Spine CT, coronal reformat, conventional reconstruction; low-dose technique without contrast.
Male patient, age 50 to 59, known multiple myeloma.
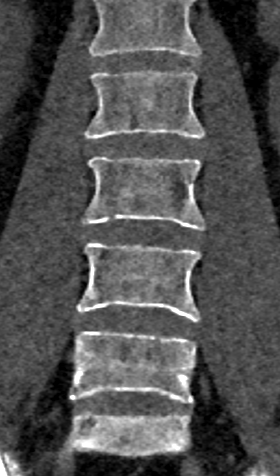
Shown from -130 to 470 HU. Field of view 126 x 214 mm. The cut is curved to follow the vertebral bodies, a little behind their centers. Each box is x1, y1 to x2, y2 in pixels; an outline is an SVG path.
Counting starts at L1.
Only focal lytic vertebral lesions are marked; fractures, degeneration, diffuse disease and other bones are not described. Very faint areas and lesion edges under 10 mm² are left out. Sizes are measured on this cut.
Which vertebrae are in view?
The image shows L1 to L5.
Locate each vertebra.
L1: x1=89 y1=0 x2=201 y2=55; L2: x1=85 y1=72 x2=205 y2=138; L3: x1=83 y1=157 x2=205 y2=229; L4: x1=76 y1=244 x2=201 y2=321; L5: x1=70 y1=332 x2=197 y2=402
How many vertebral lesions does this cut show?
Five focal osteolytic lesions.
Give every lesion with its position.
Focal osteolytic lesion, 16 by 8 mm, at x1=100 y1=163 x2=116 y2=195.
Focal osteolytic lesion, 6 by 5 mm, at x1=133 y1=198 x2=145 y2=209.
Focal osteolytic lesion, 13 by 7 mm, at x1=170 y1=180 x2=186 y2=209.
Focal osteolytic lesion, 9 by 3 mm, seen as 2 separate areas, of which the first was measured, x1=96 y1=266 x2=102 y2=286 and x1=100 y1=250 x2=110 y2=259.
Focal osteolytic lesion, 9 by 4 mm, at x1=120 y1=341 x2=129 y2=361.